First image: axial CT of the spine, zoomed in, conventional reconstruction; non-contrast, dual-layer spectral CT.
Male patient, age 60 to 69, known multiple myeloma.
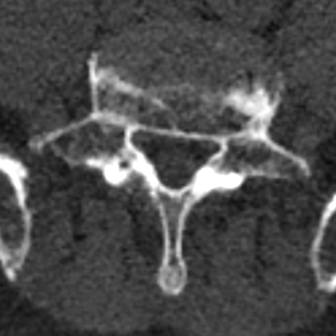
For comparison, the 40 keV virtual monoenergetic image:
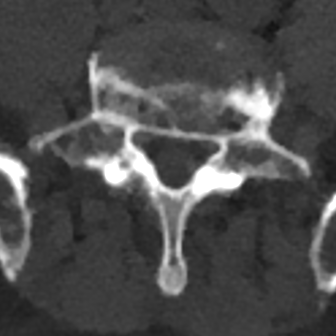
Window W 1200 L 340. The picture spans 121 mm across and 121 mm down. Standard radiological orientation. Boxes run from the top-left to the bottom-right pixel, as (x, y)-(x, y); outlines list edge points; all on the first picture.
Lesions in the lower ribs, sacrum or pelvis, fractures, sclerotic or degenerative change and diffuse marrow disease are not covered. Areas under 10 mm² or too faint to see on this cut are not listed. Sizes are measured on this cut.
Lumbar spine.
Vertebra: (30, 56)-(308, 294).
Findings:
14 by 6 mm lytic lesion, in 2 parts (size of the first), outline (177, 97) (182, 102) (189, 104) (188, 109) (181, 114) (181, 117) (196, 124) (197, 127) (193, 131) (185, 131) (179, 127) (179, 114) (171, 106) (171, 101) and (157, 113)-(169, 128); mean about 30 HU. 10 by 7 mm lytic lesion, at (213, 109)-(240, 128); mean about 0 HU.
Summary: two lytic lesions. Largest: 14 by 6 mm.